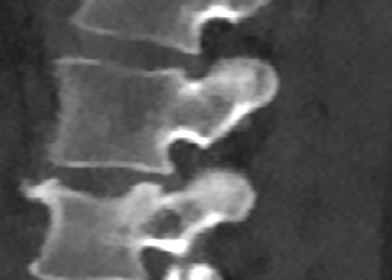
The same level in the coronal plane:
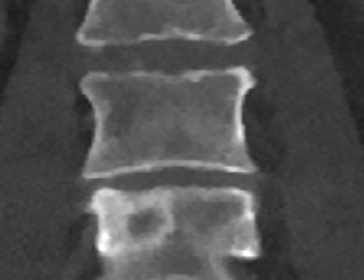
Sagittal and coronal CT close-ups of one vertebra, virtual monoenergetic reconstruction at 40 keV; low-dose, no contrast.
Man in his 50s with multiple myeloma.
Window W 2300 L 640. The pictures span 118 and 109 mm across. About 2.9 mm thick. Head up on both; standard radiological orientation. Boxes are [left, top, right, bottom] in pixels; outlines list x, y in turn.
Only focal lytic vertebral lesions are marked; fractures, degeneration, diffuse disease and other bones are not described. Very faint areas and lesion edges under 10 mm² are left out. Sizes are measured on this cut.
Lumbar spine.
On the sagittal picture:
9 x 6 mm focal osteolytic lesion, outline [126, 101, 141, 102, 143, 119, 140, 126, 130, 128, 122, 123, 123, 103]. Focal osteolytic lesion, 8 x 5 mm, outline [169, 214, 180, 218, 177, 229, 157, 232, 153, 222].
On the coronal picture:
11 x 7 mm focal osteolytic lesion, outline [130, 102, 134, 103, 130, 110, 130, 126, 125, 131, 115, 133, 108, 121, 108, 116, 114, 112, 112, 107, 125, 106].
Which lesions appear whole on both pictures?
The lesion at [122, 101, 143, 128] (sagittal) is the one at [108, 102, 134, 133] (coronal): 6 mm front to back, 8 mm side to side, 9 mm tall.